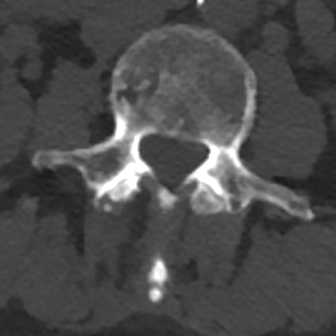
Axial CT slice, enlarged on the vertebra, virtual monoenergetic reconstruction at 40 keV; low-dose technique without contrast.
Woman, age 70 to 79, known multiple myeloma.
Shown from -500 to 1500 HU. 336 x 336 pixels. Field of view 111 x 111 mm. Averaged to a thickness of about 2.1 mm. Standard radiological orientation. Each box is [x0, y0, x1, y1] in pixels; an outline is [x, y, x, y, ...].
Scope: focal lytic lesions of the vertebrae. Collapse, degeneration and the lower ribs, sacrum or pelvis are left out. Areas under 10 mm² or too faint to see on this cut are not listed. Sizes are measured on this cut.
Lumbar spine.
Lesions:
[{"label": "focal lytic lesion", "size": "10 x 7 mm", "location": "in 2 parts (size of the first), [117, 72, 138, 103] and [144, 72, 158, 95]"},
{"label": "focal lytic lesion", "size": "11 x 9 mm", "location": "[167, 101, 196, 130]"}]